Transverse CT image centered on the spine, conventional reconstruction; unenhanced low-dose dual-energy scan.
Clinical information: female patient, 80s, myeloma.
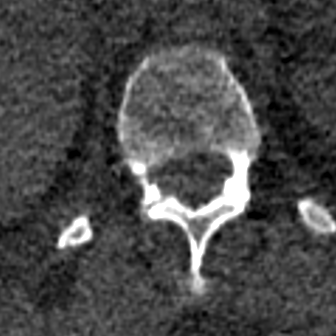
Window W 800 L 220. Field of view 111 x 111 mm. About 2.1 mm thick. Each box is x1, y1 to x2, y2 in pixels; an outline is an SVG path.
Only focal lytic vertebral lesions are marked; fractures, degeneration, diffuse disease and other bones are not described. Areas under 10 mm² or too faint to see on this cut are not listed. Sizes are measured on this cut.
Region: thoracic and lumbar spine.
Vertebra: x1=118 y1=46 x2=260 y2=211.
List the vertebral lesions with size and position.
No lytic lesion is recorded on this cut.